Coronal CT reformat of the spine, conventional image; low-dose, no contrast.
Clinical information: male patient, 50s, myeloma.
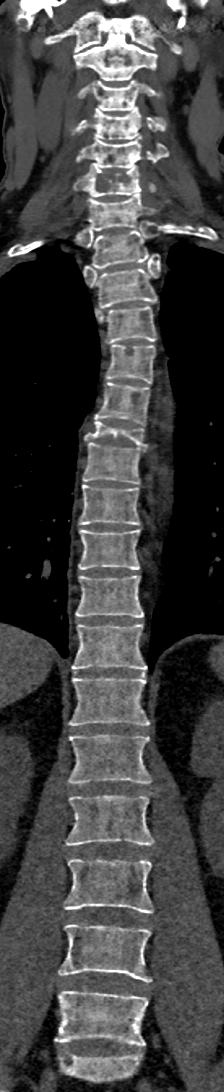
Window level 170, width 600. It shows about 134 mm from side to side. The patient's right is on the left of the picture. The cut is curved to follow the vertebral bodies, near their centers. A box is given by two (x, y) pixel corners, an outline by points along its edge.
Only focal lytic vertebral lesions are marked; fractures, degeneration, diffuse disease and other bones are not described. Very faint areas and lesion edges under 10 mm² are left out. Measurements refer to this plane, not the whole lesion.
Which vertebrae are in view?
Vertebrae in view: C1 to L5.
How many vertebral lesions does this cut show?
16 focal osteolytic lesions.
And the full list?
17 by 9 mm focal osteolytic lesion, at (104, 51)-(131, 66).
6 by 5 mm focal osteolytic lesion, at (97, 87)-(105, 95).
7 by 5 mm focal osteolytic lesion, at (104, 155)-(114, 162).
22 by 12 mm focal osteolytic lesion, at (96, 173)-(130, 192).
15 by 5 mm focal osteolytic lesion, at (138, 274)-(152, 296).
5 by 3 mm focal osteolytic lesion, at (117, 314)-(124, 319).
16 by 6 mm focal osteolytic lesion, at (140, 311)-(150, 335).
6 by 5 mm focal osteolytic lesion, at (125, 347)-(134, 355).
6 by 5 mm focal osteolytic lesion, at (108, 400)-(116, 408).
10 by 6 mm focal osteolytic lesion, at (130, 392)-(140, 408).
9 by 5 mm focal osteolytic lesion, at (124, 534)-(131, 547).
9 by 6 mm focal osteolytic lesion, at (89, 804)-(98, 817).
11 by 6 mm focal osteolytic lesion, at (78, 867)-(88, 883).
12 by 9 mm focal osteolytic lesion, at (127, 882)-(141, 899).
19 by 6 mm focal osteolytic lesion, at (71, 935)-(80, 966).
6 by 2 mm focal osteolytic lesion, at (145, 966)-(148, 975).